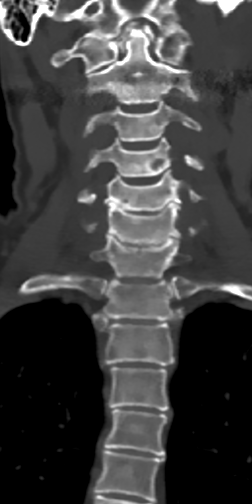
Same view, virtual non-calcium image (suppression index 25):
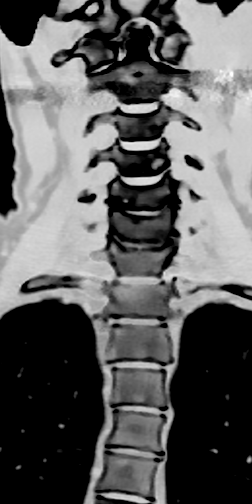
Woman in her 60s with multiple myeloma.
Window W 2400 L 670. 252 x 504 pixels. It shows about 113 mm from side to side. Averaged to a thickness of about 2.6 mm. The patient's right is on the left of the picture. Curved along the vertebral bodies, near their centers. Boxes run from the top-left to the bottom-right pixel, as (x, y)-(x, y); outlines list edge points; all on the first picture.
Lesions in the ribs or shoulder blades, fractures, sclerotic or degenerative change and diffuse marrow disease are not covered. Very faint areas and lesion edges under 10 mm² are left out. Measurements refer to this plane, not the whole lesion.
Top picture: coronal CT reformat of the spine, virtual monoenergetic reconstruction at 40 keV; unenhanced low-dose dual-energy scan.
Levels shown: C1 to T6.
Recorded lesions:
- Lytic lesion, 5 by 3 mm, at (153, 159)-(162, 168).